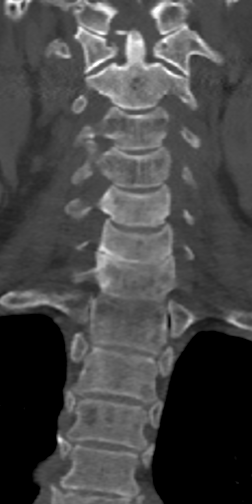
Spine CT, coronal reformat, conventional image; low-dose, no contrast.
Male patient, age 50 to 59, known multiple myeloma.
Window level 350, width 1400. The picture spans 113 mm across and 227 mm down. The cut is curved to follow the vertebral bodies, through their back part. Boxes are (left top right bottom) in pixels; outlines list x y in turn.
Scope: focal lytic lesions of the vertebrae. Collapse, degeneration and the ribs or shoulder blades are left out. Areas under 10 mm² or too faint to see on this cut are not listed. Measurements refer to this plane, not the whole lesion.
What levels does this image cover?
The image shows C1 to T5.
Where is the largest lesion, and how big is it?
15 by 8 mm focal lytic lesion, at (129 308 161 326).
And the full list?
- 11 by 5 mm focal lytic lesion, at (108 119 132 129).
- 9 by 3 mm focal lytic lesion, at (129 163 136 182).
- 8 by 5 mm focal lytic lesion, at (97 303 113 314).
- 15 by 8 mm focal lytic lesion, at (129 308 161 326).
- 9 by 6 mm focal lytic lesion, at (84 406 96 426).